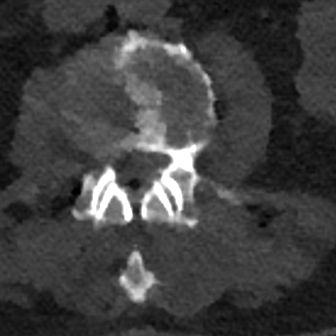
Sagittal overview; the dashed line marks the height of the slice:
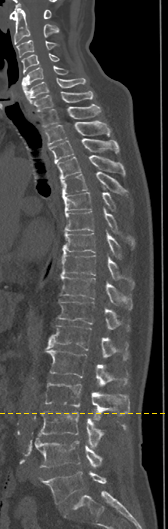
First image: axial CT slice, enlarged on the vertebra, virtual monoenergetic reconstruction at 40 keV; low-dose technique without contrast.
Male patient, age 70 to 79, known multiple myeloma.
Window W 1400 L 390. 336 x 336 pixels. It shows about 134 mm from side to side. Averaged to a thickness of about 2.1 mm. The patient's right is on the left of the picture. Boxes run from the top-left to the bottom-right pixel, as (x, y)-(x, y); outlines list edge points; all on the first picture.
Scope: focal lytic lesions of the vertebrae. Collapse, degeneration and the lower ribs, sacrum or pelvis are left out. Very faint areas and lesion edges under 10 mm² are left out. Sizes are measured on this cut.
Levels in the slice: L2 and L3.
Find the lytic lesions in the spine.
- Focal osteolytic lesion, 32 by 20 mm, outline (173, 66) (184, 69) (192, 81) (204, 89) (204, 99) (197, 104) (204, 113) (199, 136) (194, 138) (195, 130) (189, 129) (186, 132) (187, 140) (181, 146) (166, 142) (166, 120) (157, 109) (163, 98) (169, 98) (157, 87) (155, 78) (163, 71) (172, 73).